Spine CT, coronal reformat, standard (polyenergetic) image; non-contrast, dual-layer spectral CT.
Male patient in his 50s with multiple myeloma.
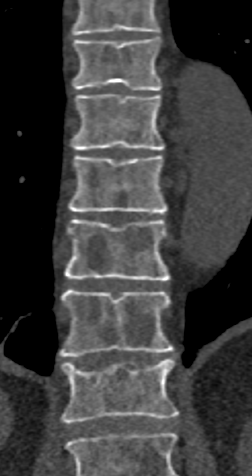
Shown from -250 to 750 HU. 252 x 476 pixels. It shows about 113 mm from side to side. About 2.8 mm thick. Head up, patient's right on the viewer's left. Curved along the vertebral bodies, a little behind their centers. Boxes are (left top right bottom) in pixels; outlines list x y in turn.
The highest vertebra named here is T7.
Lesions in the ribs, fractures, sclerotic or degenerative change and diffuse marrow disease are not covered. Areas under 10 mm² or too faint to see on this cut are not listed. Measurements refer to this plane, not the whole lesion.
The image shows T7 to L2.
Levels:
T7: (72 0 159 34)
T8: (72 37 161 89)
T9: (71 95 163 148)
T10: (70 156 165 212)
T11: (64 220 170 280)
T12: (60 290 172 356)
L1: (62 360 178 422)
L2: (66 434 178 475)
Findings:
| Label | Size on this cut | Position |
|---|---|---|
| lytic lesion | 6 mm | (134 16 141 26) |
| lytic lesion | 6 mm | (132 131 139 142) |
| lytic lesion | 11 mm | (115 188 134 206) |
| lytic lesion | 18 mm | (83 234 109 273) |
| lytic lesion | 16 mm | (121 226 153 256) |
| lytic lesion | 8 mm | (123 263 137 275) |
| lytic lesion | 9 mm | (99 325 118 344) |
| lytic lesion | 23 mm | (122 298 154 346) |
| lytic lesion | 5 mm | (117 372 128 378) |
| lytic lesion | partly shown | in 2 parts, (141 438 165 475) and (160 438 167 450) |